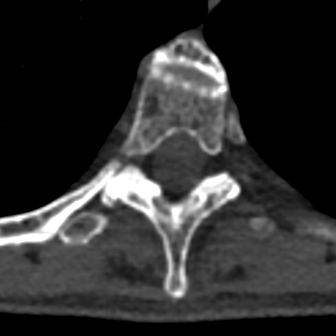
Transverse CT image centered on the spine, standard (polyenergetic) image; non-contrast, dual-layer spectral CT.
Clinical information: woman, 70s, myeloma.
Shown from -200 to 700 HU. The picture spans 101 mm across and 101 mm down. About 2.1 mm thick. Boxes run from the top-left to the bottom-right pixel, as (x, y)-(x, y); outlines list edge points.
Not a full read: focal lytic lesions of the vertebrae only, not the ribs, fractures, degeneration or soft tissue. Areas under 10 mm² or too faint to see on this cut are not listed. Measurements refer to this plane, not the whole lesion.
Thoracic spine.
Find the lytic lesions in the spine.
[{"label": "focal lytic lesion", "size": "7 x 5 mm", "location": "(144, 94)-(159, 115)"}]